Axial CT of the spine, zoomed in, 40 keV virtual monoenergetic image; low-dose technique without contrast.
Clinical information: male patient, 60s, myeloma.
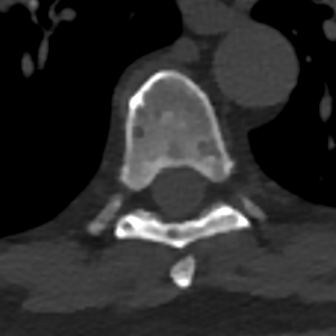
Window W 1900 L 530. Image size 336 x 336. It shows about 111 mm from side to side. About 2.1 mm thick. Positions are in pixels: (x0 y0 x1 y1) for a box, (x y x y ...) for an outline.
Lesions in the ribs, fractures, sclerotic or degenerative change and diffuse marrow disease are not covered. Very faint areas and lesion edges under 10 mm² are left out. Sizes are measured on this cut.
The slice lies in the thoracic spine.
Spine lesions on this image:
Lytic lesion, 8 x 5 mm, at (197 141 220 158).
Summary: one lytic lesion.